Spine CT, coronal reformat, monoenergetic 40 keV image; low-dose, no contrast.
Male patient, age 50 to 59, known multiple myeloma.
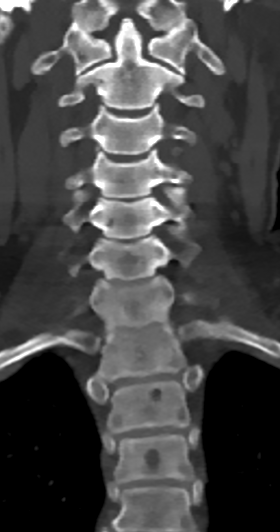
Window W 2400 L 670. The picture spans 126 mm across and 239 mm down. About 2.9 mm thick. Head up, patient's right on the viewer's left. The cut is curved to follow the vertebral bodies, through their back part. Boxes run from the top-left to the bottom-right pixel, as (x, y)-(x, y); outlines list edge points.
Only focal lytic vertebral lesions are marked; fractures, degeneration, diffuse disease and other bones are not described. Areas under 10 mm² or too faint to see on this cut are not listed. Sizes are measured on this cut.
Vertebrae in view: C1 to T4.
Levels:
C1: (31, 19)-(225, 74)
C2: (59, 18)-(203, 110)
C3: (59, 105)-(195, 154)
C4: (66, 149)-(190, 197)
C5: (63, 188)-(190, 238)
C6: (70, 226)-(201, 279)
C7: (89, 276)-(195, 327)
T1: (98, 324)-(186, 380)
T2: (107, 381)-(188, 432)
T3: (115, 435)-(193, 482)
T4: (112, 488)-(195, 531)
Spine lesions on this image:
[{"label": "focal lytic lesion", "size": "0.6 x 0.5 cm", "location": "(150, 389)-(160, 401)"},
{"label": "focal lytic lesion", "size": "0.9 x 0.7 cm", "location": "(145, 450)-(160, 468)"}]